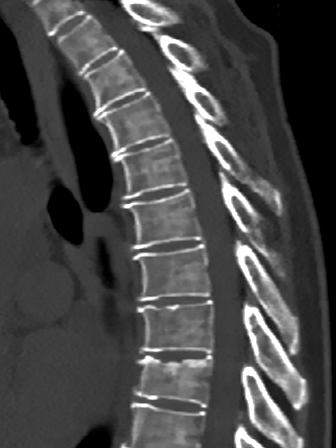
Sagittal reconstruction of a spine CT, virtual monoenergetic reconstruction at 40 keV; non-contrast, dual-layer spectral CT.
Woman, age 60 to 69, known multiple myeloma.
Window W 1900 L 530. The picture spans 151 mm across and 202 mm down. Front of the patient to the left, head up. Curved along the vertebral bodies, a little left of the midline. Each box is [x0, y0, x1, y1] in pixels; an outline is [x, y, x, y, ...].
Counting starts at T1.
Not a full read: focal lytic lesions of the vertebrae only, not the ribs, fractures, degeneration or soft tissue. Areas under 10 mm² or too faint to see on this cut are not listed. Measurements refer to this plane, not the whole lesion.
Vertebrae in view: T1 to T10.
Spine lesions on this image:
7 x 4 mm lytic lesion, at [100, 89, 108, 103]. 6 x 3 mm lytic lesion, at [120, 124, 127, 135]. 5 x 4 mm lytic lesion, at [193, 417, 201, 426].
In all, three lytic lesions on this image. Largest: 7 x 4 mm.